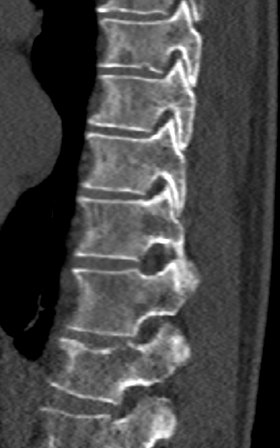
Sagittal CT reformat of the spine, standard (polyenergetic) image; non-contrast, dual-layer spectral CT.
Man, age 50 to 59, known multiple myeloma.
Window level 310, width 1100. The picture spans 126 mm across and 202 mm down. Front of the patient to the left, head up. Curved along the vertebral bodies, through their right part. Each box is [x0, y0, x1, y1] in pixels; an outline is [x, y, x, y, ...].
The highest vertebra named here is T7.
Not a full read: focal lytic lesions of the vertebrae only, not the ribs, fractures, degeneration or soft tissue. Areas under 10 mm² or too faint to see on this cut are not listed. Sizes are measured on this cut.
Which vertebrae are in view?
The image shows T7 to L2.
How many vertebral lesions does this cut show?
Six focal osteolytic lesions.
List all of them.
- 5 mm focal osteolytic lesion, at [121, 53, 131, 63].
- 6 mm focal osteolytic lesion, at [166, 26, 177, 39].
- 9 mm focal osteolytic lesion, at [140, 214, 155, 233]; attenuation near 70 HU.
- 8 mm focal osteolytic lesion, at [134, 304, 148, 316].
- 13 mm focal osteolytic lesion, at [112, 346, 141, 362]; attenuation near 80 HU.
- 7 mm focal osteolytic lesion, at [86, 420, 100, 434].